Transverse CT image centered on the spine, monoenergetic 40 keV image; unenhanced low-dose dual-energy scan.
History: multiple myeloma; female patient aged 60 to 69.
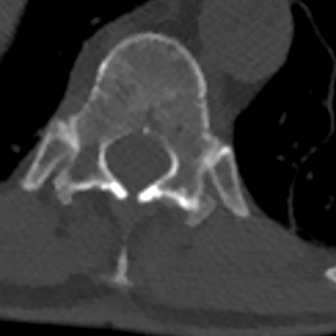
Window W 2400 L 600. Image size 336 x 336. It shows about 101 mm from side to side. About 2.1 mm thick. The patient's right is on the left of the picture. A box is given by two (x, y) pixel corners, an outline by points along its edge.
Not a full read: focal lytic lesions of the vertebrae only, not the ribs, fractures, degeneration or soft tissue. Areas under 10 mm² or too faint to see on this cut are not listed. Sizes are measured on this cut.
Thoracic spine.
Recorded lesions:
[{"label": "lytic lesion", "size": "12 by 6 mm", "location": "(72, 144)-(95, 179)"}]